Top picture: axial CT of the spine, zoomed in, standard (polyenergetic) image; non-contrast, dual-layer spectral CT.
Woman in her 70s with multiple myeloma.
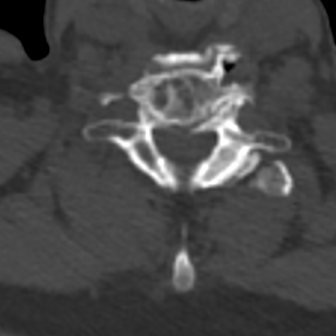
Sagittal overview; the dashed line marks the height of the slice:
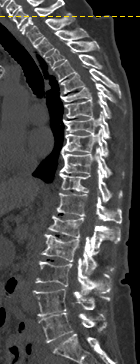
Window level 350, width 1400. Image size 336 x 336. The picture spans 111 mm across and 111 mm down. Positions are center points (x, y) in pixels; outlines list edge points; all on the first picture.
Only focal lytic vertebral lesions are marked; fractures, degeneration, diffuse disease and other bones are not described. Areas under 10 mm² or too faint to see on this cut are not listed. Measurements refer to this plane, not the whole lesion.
The slice cuts parts of C5, C6, C7 and T1.
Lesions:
| Label | Size on this cut | Position |
|---|---|---|
| osteolytic lesion | 14 by 5 mm, mean about 50 HU | seen as 2 separate areas, of which the first was measured, outline (171, 78) (179, 78) (181, 88) (188, 90) (192, 96) (192, 109) (188, 115) (182, 106) (178, 90) (170, 82) and center (160, 94) |